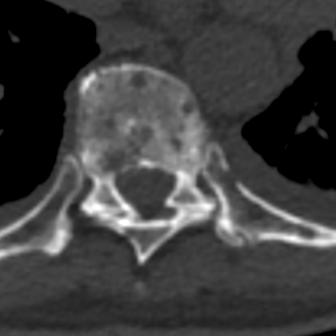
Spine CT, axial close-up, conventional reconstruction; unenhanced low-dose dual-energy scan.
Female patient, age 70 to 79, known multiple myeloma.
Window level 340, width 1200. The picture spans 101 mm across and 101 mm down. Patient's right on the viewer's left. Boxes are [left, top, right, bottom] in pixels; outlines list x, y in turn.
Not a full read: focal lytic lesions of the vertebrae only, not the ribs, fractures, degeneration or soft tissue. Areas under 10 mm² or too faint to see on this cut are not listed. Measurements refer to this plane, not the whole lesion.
Region: thoracic spine.
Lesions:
Lytic lesion, 7 x 5 mm, at [105, 152, 124, 170].
Lytic lesion, 5 x 4 mm, at [131, 74, 145, 86].